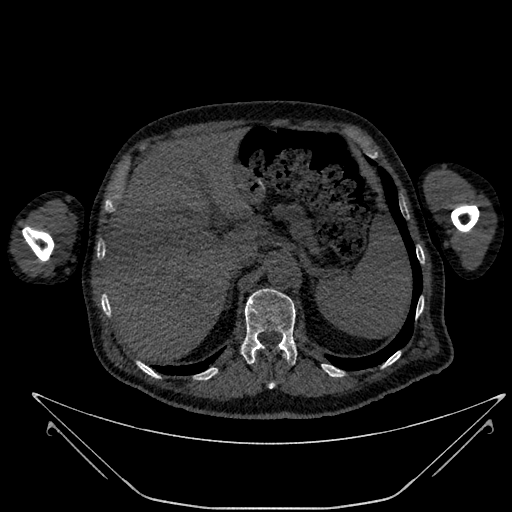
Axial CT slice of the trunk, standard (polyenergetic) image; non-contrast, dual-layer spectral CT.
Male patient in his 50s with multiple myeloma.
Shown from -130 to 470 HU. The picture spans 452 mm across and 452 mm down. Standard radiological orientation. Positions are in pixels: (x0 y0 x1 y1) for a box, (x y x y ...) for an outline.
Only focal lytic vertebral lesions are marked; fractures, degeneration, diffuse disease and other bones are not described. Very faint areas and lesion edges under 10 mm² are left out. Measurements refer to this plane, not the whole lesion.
Lumbar spine.
Vertebra: (240 289 297 364).
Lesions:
No lytic lesion is recorded on this cut.